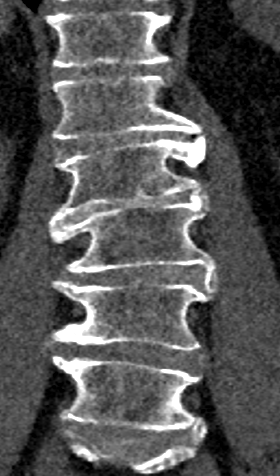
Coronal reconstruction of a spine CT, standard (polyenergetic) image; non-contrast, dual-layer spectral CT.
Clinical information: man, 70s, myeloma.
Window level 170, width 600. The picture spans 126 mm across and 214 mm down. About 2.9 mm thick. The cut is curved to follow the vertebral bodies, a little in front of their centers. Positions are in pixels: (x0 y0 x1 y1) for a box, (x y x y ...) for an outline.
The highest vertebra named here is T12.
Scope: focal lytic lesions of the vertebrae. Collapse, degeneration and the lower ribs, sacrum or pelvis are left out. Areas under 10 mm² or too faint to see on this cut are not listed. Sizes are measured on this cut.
Vertebrae in view: T12 to L5.
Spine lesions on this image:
| Label | Size on this cut | Position |
|---|---|---|
| lytic lesion | 10 x 7 mm | (101 246 118 263) |